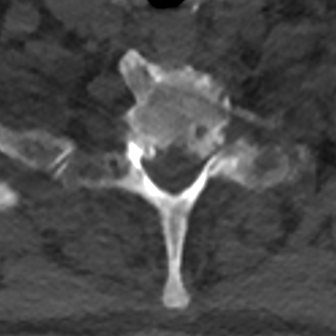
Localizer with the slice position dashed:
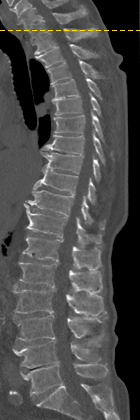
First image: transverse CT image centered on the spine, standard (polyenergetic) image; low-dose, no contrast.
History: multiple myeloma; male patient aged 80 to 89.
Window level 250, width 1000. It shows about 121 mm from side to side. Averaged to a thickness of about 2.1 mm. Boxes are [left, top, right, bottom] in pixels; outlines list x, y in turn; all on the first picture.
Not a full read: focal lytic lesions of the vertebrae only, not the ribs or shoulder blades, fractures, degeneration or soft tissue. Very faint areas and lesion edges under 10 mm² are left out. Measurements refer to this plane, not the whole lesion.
The slice cuts parts of C7 and T1.
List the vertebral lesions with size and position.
8 x 5 mm lytic lesion, at [79, 163, 100, 176]. 6 x 3 mm lytic lesion, at [109, 161, 119, 175].
In all, two lytic lesions on this image. Largest: 8 x 5 mm.